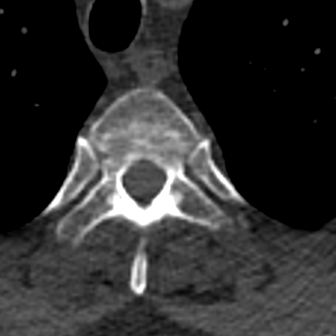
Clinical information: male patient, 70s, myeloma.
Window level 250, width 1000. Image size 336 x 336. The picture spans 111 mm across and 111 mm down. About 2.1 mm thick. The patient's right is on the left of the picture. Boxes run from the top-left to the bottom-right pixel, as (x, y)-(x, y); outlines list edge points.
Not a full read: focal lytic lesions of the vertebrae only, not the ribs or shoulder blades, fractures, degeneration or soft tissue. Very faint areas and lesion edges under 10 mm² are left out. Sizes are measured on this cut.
Transverse CT image centered on the spine, standard (polyenergetic) image; low-dose, no contrast.
Thoracic spine.
Levels in the slice: T3 and T4.
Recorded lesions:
No lytic lesion was outlined on this cut.